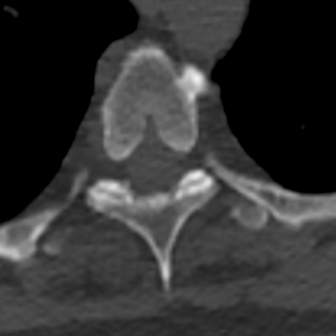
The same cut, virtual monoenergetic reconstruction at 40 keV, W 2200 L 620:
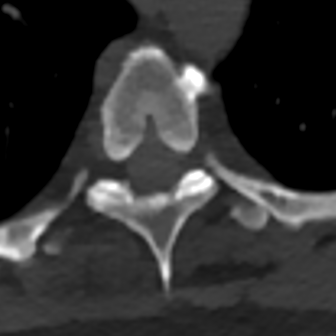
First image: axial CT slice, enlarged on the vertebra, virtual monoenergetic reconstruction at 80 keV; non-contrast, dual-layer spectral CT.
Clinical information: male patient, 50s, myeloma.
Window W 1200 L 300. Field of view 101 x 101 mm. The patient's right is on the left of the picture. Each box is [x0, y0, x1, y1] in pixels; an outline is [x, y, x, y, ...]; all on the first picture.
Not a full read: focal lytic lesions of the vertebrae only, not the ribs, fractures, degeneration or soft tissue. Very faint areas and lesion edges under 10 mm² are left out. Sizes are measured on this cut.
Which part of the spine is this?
Thoracic spine.
Vertebra: [88, 48, 215, 285].
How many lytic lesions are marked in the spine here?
One focal lytic lesion.
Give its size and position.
- 12 x 10 mm focal lytic lesion, at [141, 206, 176, 244].